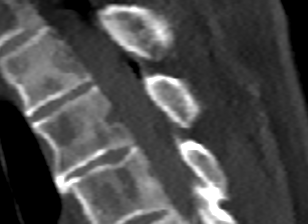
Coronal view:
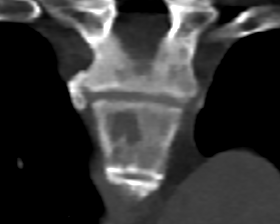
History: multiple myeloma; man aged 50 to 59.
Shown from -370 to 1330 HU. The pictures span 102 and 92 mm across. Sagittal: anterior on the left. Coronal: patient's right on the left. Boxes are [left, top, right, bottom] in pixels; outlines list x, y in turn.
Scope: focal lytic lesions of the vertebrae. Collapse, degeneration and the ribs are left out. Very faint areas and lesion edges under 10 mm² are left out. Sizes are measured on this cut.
Sagittal and coronal CT close-ups of one vertebra, monoenergetic 40 keV image; non-contrast, dual-layer spectral CT.
The pictures show the thoracic spine.
The pictures are centered on T3. Also in view: T1, T2, T4 and T5.
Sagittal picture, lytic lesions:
- Partly shown lytic lesion, at [0, 0, 12, 30].
- 10 by 7 mm lytic lesion, at [52, 117, 74, 145].
- 8 by 4 mm lytic lesion, at [98, 128, 119, 142].
- Partly shown lytic lesion, in 2 parts, [87, 177, 124, 223] and [117, 168, 138, 201].
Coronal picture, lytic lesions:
- 6 by 3 mm lytic lesion, at [70, 10, 83, 22].
- 12 by 9 mm lytic lesion, at [112, 112, 139, 142].
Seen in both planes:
Sagittal [52, 117, 74, 145] matches coronal [112, 112, 139, 142]; AP 7 mm, transverse 9 mm, craniocaudal 10 mm.